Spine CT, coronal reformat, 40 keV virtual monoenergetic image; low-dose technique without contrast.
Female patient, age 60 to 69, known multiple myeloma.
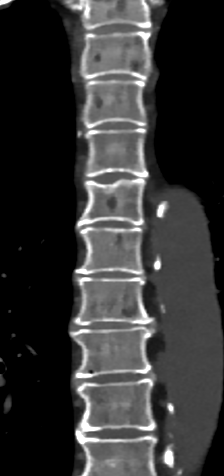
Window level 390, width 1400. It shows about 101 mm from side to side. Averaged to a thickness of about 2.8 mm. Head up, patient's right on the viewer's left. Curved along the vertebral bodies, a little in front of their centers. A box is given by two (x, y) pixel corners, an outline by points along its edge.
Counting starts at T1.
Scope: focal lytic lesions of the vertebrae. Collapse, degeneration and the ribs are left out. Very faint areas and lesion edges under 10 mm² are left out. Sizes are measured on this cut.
Levels shown: T1 to T10.
Spine lesions on this image:
[{"label": "osteolytic lesion", "size": "partly visible", "location": "(117, 0)-(125, 10)"},
{"label": "osteolytic lesion", "size": "6 mm", "location": "(130, 61)-(143, 70)"},
{"label": "osteolytic lesion", "size": "8 mm", "location": "(93, 92)-(102, 108)"},
{"label": "osteolytic lesion", "size": "7 mm", "location": "(107, 197)-(116, 210)"},
{"label": "osteolytic lesion", "size": "8 mm", "location": "(128, 193)-(137, 210)"},
{"label": "osteolytic lesion", "size": "10 mm", "location": "(122, 294)-(137, 316)"},
{"label": "osteolytic lesion", "size": "6 mm", "location": "(92, 360)-(100, 370)"}]